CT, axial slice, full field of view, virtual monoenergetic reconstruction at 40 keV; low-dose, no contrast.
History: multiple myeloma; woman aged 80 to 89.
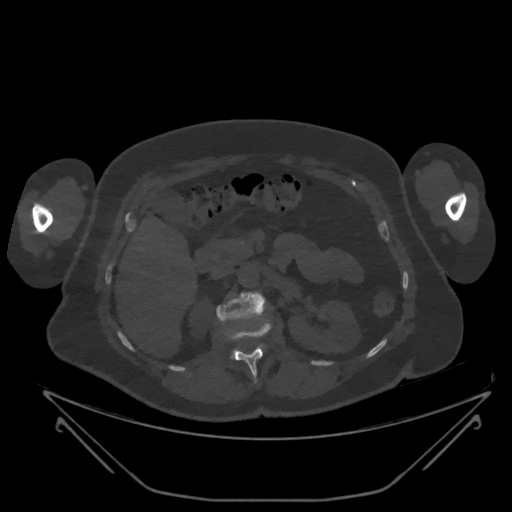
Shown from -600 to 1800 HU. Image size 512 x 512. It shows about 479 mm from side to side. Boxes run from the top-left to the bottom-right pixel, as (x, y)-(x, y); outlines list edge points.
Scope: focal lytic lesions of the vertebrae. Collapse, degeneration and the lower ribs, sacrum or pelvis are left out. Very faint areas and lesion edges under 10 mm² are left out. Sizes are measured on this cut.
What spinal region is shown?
The slice lies in the lumbar spine.
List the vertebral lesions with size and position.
No focal lytic lesion is marked on this image.